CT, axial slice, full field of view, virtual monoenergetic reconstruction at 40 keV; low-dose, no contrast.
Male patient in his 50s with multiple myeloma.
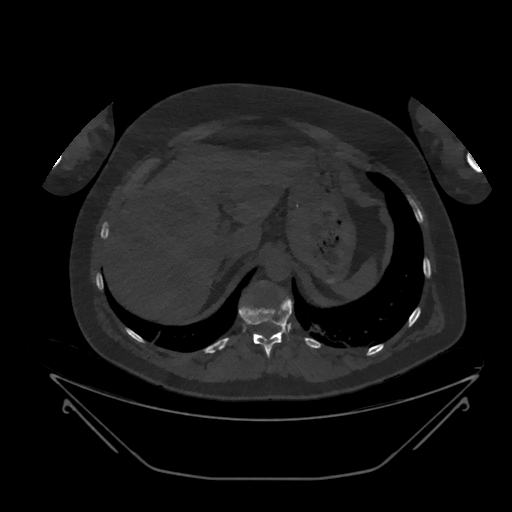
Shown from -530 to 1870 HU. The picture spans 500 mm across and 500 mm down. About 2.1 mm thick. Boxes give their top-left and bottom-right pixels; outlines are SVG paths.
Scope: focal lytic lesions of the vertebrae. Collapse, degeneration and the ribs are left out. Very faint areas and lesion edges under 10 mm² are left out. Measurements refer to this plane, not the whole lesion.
Region: thoracic spine.
Recorded lesions:
18 mm lytic lesion, at x1=272 y1=310 x2=288 y2=321.
In all, one lytic lesion on this image.